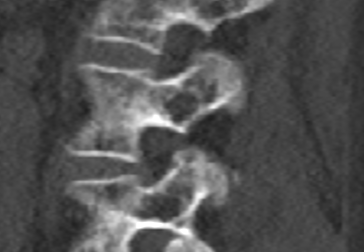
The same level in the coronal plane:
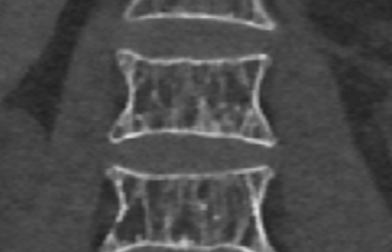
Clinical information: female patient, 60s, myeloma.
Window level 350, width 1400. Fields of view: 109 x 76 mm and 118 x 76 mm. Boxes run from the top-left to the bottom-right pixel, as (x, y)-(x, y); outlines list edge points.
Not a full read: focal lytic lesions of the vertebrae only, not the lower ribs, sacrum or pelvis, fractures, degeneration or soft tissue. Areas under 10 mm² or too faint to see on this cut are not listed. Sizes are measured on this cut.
Two enlarged CT reformats of a vertebra, sagittal then coronal, conventional image; unenhanced low-dose dual-energy scan.
Lumbar spine.
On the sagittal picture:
Partly visible focal osteolytic lesion, at (139, 0)-(155, 18). Focal osteolytic lesion, 5 x 3 mm, at (95, 139)-(112, 150). Focal osteolytic lesion, 4 x 4 mm, at (105, 185)-(118, 198). 8 x 5 mm focal osteolytic lesion, outline (164, 199) (174, 199) (175, 212) (172, 215) (159, 216) (153, 212) (154, 207) (161, 204).
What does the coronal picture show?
Partly visible focal osteolytic lesion, at (227, 0)-(242, 12). Focal osteolytic lesion, 14 x 11 mm, seen as 5 separate areas, of which the first was measured, outline (222, 70) (235, 73) (237, 80) (248, 93) (247, 105) (223, 99) (220, 99) (215, 107) (208, 103) (207, 92) (211, 81) (214, 75), outline (170, 66) (173, 67) (177, 78) (171, 84) (180, 87) (180, 94) (171, 101) (169, 107) (166, 107) (159, 95) (158, 83), outline (148, 78) (154, 85) (150, 94) (154, 108) (136, 113) (133, 110) (136, 104) (136, 91), outline (189, 96) (193, 97) (196, 112) (193, 122) (185, 125) (180, 119) (187, 107) (185, 99) and (245, 60)-(258, 78); about -10 HU inside. 20 x 8 mm focal osteolytic lesion, seen as 6 separate areas, of which the first was measured, outline (128, 176) (135, 181) (132, 199) (140, 200) (144, 207) (144, 232) (133, 241) (121, 239) (116, 234) (116, 226) (132, 204) (131, 200) (126, 200) (123, 190) (123, 183), outline (232, 186) (245, 187) (248, 196) (242, 202) (242, 214) (236, 219) (235, 233) (227, 238) (224, 235) (224, 229) (230, 220) (227, 193), outline (184, 205) (190, 208) (190, 218) (199, 233) (197, 238) (188, 233) (172, 233), outline (151, 180) (160, 181) (161, 190) (165, 194) (173, 193) (172, 197) (163, 195) (158, 199) (156, 208) (160, 216) (157, 216) (149, 206) (149, 195) (145, 187), (243, 218)-(255, 245) and (197, 180)-(209, 197); about -40 HU inside.